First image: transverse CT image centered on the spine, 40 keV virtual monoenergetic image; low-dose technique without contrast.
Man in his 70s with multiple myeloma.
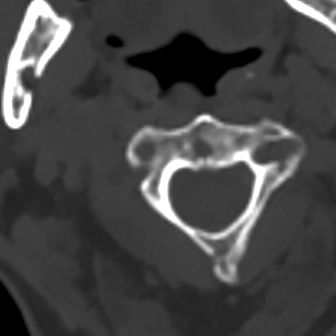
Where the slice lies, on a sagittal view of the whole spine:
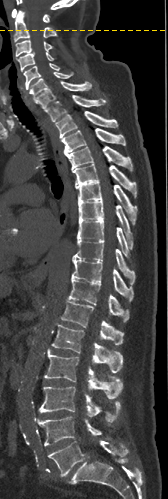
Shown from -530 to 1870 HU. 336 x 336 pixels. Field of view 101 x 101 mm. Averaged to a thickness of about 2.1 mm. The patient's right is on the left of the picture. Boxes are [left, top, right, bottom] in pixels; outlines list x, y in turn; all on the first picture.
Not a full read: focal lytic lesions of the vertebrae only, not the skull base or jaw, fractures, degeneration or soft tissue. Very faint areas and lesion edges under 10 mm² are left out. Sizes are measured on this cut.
The slice passes through C2.
The vertebra's cross-section is at [126, 116, 300, 281].
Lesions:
[{"label": "lytic lesion", "size": "6 x 5 mm", "location": "[136, 142, 154, 157]"},
{"label": "lytic lesion", "size": "10 x 6 mm", "location": "[191, 126, 212, 157]"}]